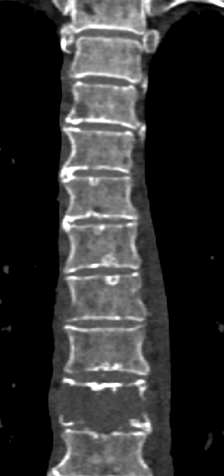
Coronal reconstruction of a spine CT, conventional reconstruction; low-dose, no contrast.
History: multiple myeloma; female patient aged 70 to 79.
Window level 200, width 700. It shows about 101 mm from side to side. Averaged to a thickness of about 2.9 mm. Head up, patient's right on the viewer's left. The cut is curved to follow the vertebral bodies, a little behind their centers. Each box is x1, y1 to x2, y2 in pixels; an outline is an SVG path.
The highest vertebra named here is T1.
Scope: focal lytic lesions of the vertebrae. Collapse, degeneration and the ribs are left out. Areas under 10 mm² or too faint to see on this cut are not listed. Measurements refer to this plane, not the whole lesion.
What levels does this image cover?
The image shows T1 to T10.
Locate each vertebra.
T1: x1=70 y1=0 x2=145 y2=34; T2: x1=70 y1=37 x2=141 y2=82; T3: x1=66 y1=82 x2=138 y2=127; T4: x1=63 y1=127 x2=134 y2=172; T5: x1=63 y1=174 x2=137 y2=220; T6: x1=63 y1=224 x2=140 y2=271; T7: x1=68 y1=272 x2=147 y2=320; T8: x1=65 y1=326 x2=149 y2=374; T9: x1=58 y1=379 x2=151 y2=429; T10: x1=52 y1=430 x2=151 y2=475
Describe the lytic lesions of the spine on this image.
Partly shown osteolytic lesion, at x1=78 y1=0 x2=101 y2=15.
0.7 x 0.6 cm osteolytic lesion, at x1=76 y1=101 x2=88 y2=116.
0.5 x 0.4 cm osteolytic lesion, at x1=76 y1=152 x2=86 y2=160.
0.5 x 0.4 cm osteolytic lesion, at x1=72 y1=363 x2=83 y2=371.
0.8 x 0.4 cm osteolytic lesion, at x1=81 y1=335 x2=90 y2=351.
3.6 x 1.7 cm osteolytic lesion, outline M72 386L88 387L97 395L105 388L114 393L122 387L134 386L138 390L143 418H131L125 423L105 418L65 421L63 416L70 409L68 399Z.
1.0 x 0.5 cm osteolytic lesion, at x1=81 y1=434 x2=96 y2=454.
Partly shown osteolytic lesion, at x1=100 y1=465 x2=111 y2=475.